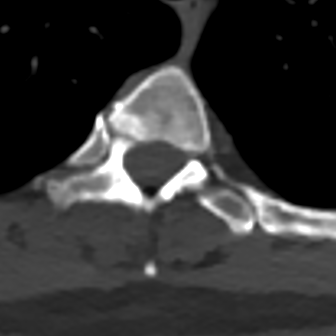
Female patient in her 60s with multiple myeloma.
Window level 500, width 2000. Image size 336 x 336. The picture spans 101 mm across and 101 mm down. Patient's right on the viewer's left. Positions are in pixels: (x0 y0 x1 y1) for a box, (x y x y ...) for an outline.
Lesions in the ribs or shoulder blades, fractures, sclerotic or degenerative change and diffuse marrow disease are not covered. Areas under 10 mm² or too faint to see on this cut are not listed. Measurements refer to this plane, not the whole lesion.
Axial CT of the spine, zoomed in, monoenergetic 40 keV image; low-dose, no contrast.
The slice lies in the thoracic spine.
Levels in the slice: T3 and T4.
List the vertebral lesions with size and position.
No focal lytic lesion is marked on this image.